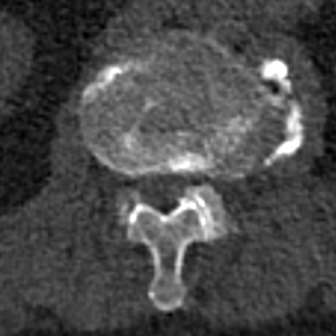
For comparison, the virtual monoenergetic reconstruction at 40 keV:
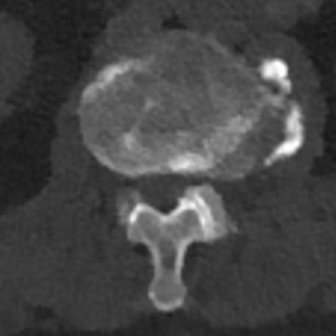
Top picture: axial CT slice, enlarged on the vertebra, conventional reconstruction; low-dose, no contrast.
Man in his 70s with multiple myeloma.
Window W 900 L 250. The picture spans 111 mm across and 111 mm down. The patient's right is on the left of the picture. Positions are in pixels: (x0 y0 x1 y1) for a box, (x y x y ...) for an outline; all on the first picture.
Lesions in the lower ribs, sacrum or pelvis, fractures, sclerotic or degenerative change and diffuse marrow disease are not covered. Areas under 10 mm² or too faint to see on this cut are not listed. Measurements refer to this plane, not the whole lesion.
Lumbar spine.
Vertebra: (78 65 301 309).
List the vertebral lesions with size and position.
No lytic lesion was outlined on this cut.